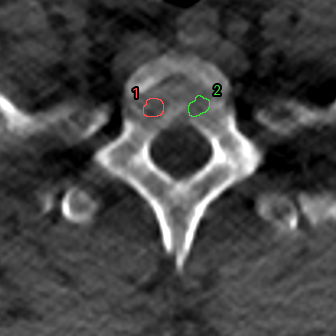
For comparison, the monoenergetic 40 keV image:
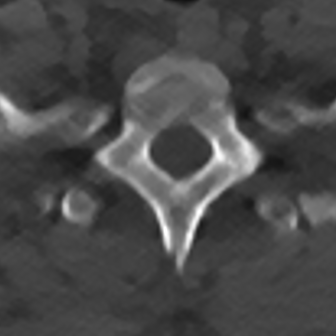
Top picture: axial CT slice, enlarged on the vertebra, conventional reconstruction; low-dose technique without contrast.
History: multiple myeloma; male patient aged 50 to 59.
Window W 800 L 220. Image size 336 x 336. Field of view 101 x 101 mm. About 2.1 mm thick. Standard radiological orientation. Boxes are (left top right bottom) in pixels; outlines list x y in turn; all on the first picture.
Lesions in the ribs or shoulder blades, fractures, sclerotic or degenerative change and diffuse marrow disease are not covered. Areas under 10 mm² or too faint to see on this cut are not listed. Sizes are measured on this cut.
Cervical and thoracic spine.
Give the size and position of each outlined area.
1. Focal lytic lesion, 6 x 5 mm, at (144 99 162 115).
2. Focal lytic lesion, 7 x 5 mm, at (189 96 208 115).